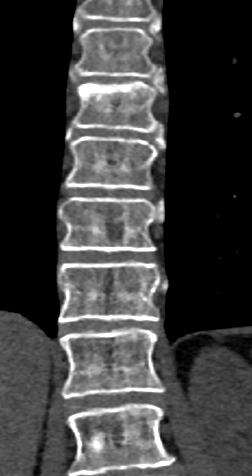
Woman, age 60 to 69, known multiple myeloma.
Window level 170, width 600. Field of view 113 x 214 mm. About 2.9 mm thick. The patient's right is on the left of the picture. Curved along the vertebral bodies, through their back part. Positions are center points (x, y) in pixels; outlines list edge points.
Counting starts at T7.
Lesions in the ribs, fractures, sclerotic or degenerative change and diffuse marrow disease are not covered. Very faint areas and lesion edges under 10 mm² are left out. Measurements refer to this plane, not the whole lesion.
Spine CT, coronal reformat, conventional reconstruction; unenhanced low-dose dual-energy scan.
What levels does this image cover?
Vertebrae in view: T7 to L2.
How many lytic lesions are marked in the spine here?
Four lytic lesions.
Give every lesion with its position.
- Lytic lesion, partly visible, at center (145, 8).
- Lytic lesion, 9 mm, at center (115, 147).
- Lytic lesion, 12 mm, at center (114, 229).
- Lytic lesion, 6 mm, at center (78, 354).